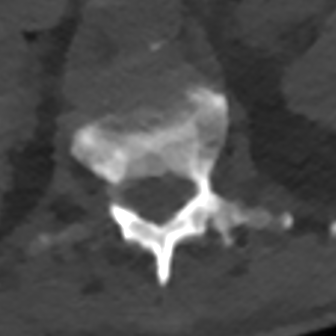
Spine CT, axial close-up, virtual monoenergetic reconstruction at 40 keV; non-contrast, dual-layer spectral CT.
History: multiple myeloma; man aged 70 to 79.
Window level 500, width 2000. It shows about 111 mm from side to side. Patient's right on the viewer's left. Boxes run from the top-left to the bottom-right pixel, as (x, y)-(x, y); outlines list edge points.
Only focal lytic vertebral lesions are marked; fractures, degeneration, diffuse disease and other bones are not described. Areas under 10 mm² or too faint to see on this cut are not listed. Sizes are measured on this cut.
The slice lies in the lumbar spine.
Level: L1.
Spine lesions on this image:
No lytic lesion was outlined on this cut.